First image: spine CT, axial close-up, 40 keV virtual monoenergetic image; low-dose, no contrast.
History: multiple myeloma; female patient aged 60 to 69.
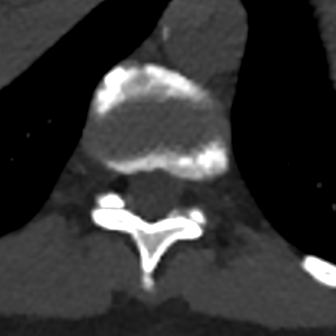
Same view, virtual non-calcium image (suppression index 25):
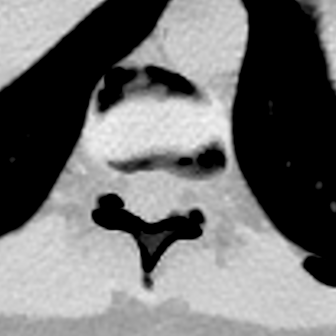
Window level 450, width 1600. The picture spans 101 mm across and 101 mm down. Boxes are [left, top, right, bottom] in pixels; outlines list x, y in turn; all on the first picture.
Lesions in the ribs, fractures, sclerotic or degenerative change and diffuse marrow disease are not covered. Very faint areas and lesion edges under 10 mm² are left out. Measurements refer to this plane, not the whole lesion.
The slice lies in the thoracic spine.
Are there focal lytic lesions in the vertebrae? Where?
No lytic lesion was outlined on this cut.